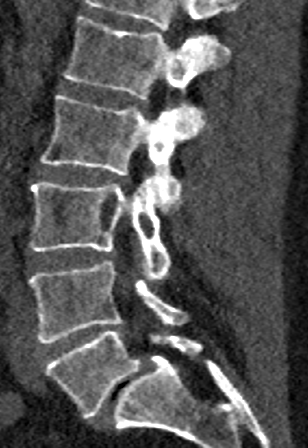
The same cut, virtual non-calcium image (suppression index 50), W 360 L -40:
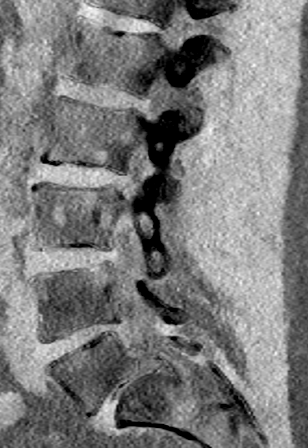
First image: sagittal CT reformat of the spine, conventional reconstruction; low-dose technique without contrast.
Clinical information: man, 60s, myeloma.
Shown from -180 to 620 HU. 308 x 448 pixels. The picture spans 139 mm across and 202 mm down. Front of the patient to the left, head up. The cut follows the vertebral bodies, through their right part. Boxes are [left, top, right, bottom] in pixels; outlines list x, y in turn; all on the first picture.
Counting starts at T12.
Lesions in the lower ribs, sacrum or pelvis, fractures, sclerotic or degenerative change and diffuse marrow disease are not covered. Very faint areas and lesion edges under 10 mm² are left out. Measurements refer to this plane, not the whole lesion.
The image shows T12 to L5.
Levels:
T12: [86, 0, 243, 28]; L1: [64, 16, 230, 138]; L2: [40, 96, 204, 210]; L3: [30, 178, 170, 280]; L4: [29, 261, 188, 343]; L5: [47, 331, 137, 417]
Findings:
Focal lytic lesion, 8 x 5 mm, at [49, 144, 61, 158]. Focal lytic lesion, 6 x 4 mm, at [95, 148, 107, 158]. 9 x 5 mm focal lytic lesion, at [53, 204, 65, 224]. Focal lytic lesion, 17 x 6 mm, in 2 parts (size of the first), [101, 194, 115, 229] and [140, 216, 149, 224]; mean about -10 HU.
In all, four focal lytic lesions on this image. The largest measures 17 x 6 mm.